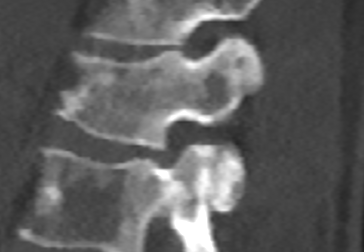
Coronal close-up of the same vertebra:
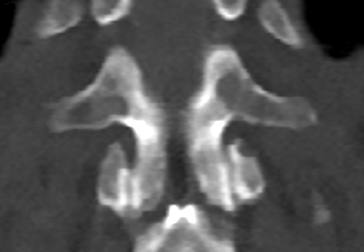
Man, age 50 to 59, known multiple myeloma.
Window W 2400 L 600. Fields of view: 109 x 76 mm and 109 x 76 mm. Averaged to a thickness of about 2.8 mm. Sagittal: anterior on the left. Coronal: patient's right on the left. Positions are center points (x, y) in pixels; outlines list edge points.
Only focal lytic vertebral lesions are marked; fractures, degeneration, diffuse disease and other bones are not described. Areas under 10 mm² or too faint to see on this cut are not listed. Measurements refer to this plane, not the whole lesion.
Two enlarged CT reformats of a vertebra, sagittal then coronal, monoenergetic 40 keV image; unenhanced low-dose dual-energy scan.
Thoracic and lumbar spine.
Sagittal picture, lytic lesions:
[{"label": "lytic lesion", "size": "8 mm", "location": "center (214, 85)"},
{"label": "lytic lesion", "size": "26 mm", "location": "outline (86, 175) (91, 175) (93, 183) (101, 189) (120, 175) (120, 221) (110, 240) (64, 240) (59, 233) (65, 200) (63, 188)"}]
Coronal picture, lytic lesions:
[{"label": "lytic lesion", "size": "8 mm", "location": "center (228, 84)"}]
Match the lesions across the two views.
Sagittal center (214, 85) matches coronal center (228, 84); AP 6 mm, transverse 8 mm, craniocaudal 8 mm.